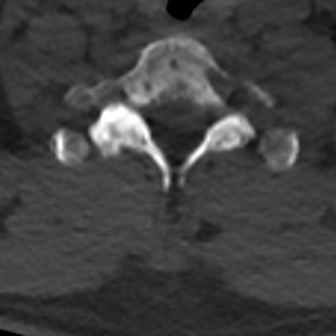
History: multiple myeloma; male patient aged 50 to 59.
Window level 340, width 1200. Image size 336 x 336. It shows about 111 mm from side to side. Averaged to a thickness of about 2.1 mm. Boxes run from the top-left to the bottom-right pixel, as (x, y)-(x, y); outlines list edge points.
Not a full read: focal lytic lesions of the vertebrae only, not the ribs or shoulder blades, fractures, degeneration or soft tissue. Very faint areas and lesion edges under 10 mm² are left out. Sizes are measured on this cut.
Transverse CT image centered on the spine, conventional image; non-contrast, dual-layer spectral CT.
Cervical and thoracic spine.
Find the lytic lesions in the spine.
8 x 2 mm focal osteolytic lesion, at (164, 98)-(188, 105).
10 x 6 mm focal osteolytic lesion, at (205, 68)-(231, 95).